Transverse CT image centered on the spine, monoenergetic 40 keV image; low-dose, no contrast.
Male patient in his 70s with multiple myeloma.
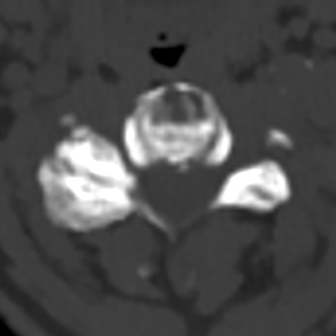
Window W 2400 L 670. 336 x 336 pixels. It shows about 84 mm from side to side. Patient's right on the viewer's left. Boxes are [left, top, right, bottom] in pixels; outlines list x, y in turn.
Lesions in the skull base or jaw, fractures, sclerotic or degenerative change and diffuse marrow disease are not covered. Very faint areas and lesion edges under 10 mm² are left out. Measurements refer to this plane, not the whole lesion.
Region: cervical spine.
The slice cuts parts of C3 and C4.
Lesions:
Lytic lesion, 9 x 5 mm, in 2 parts (size of the first), [164, 91, 187, 121] and [189, 92, 203, 117].
Total: one lytic lesion.